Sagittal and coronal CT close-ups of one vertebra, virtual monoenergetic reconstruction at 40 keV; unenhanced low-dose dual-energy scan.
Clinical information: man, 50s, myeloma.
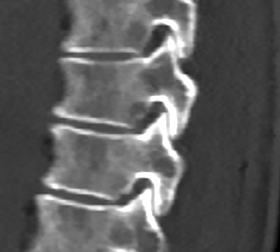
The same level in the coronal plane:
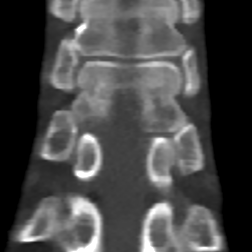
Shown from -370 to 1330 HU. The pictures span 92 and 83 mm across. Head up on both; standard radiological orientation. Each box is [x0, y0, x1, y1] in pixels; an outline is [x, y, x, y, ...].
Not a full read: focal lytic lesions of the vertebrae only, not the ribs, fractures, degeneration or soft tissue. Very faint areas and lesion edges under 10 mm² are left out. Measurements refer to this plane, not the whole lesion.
The pictures show the thoracic spine.
The pictures are centered on T8. Neighbors in view: T7, T9 and T10.
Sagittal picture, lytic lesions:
6 by 4 mm focal lytic lesion, at [130, 102, 145, 115]. 11 by 6 mm focal lytic lesion, at [74, 136, 106, 153].
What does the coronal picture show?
9 by 6 mm focal lytic lesion, at [153, 96, 174, 119]. 4 by 3 mm focal lytic lesion, at [81, 227, 90, 240].
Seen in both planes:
Sagittal [130, 102, 145, 115] matches coronal [153, 96, 174, 119]; AP 5 mm, transverse 7 mm, craniocaudal 8 mm.